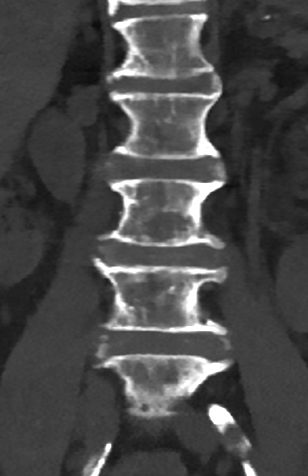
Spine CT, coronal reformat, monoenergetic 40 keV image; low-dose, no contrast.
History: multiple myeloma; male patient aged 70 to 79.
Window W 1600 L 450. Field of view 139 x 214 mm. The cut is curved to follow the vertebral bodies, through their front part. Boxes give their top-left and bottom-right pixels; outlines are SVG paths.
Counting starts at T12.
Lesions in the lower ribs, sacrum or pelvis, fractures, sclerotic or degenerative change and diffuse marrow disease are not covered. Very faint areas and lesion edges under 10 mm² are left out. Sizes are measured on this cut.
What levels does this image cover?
Levels shown: T12 to L5.
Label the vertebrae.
T12: x1=109 y1=0 x2=199 y2=14
L1: x1=109 y1=14 x2=213 y2=78
L2: x1=111 y1=78 x2=221 y2=159
L3: x1=107 y1=179 x2=223 y2=247
L4: x1=94 y1=259 x2=225 y2=333
L5: x1=101 y1=354 x2=229 y2=416
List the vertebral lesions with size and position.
No lytic lesion is recorded on this cut.